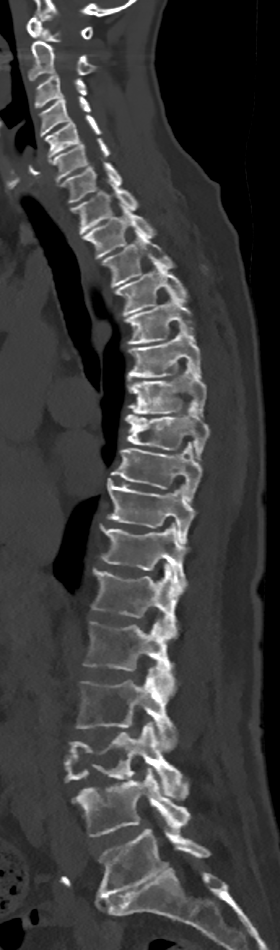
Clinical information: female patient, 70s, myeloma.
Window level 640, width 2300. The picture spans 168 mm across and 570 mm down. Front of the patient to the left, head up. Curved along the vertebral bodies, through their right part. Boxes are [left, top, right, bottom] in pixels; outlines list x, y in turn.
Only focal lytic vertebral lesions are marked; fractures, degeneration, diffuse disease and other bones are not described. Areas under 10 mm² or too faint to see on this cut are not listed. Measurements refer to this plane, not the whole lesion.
Sagittal CT reformat of the spine, virtual monoenergetic reconstruction at 40 keV; non-contrast, dual-layer spectral CT.
Levels shown: C1 to L5.
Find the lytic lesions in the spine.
| Label | Size on this cut | Position |
|---|---|---|
| osteolytic lesion | 0.9 x 0.5 cm | [148, 246, 160, 257] |
| osteolytic lesion | 0.5 x 0.3 cm | [166, 367, 173, 372] |
| osteolytic lesion | 1.0 x 0.6 cm | [139, 429, 154, 441] |
| osteolytic lesion | 1.9 x 1.6 cm | [101, 693, 128, 722] |
| osteolytic lesion | 0.5 x 0.3 cm | [166, 729, 171, 736] |
| osteolytic lesion | 3.3 x 1.5 cm | outline [77, 747, 82, 748, 85, 753, 90, 753, 96, 756, 105, 754, 108, 750, 112, 750, 114, 752, 119, 750, 126, 754, 126, 757, 124, 759, 119, 758, 116, 765, 111, 763, 108, 768, 104, 768, 100, 764, 92, 763, 87, 767, 75, 772, 73, 766, 80, 757, 78, 755] |